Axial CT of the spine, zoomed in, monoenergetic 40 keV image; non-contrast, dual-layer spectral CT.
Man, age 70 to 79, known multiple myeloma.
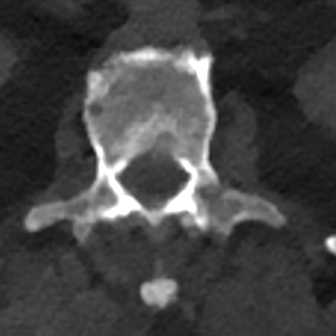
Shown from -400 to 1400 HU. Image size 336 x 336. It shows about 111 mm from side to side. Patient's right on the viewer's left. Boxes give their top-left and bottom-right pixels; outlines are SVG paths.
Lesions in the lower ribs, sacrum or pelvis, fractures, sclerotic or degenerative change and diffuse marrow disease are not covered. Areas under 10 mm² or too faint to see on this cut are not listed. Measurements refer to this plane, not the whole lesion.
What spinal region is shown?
Thoracic and lumbar spine.
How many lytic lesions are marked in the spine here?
One focal lytic lesion.
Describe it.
- 4 x 3 mm focal lytic lesion, at x1=91 y1=105 x2=101 y2=114.